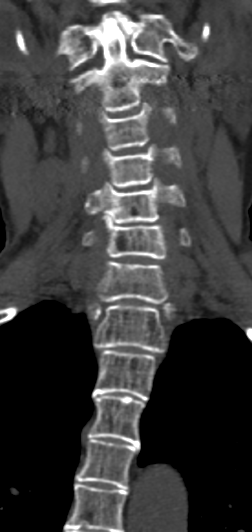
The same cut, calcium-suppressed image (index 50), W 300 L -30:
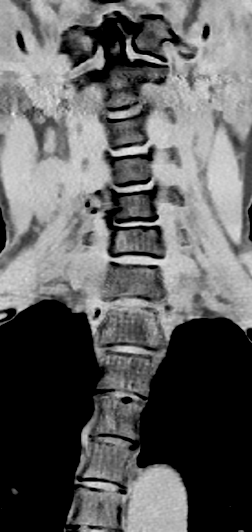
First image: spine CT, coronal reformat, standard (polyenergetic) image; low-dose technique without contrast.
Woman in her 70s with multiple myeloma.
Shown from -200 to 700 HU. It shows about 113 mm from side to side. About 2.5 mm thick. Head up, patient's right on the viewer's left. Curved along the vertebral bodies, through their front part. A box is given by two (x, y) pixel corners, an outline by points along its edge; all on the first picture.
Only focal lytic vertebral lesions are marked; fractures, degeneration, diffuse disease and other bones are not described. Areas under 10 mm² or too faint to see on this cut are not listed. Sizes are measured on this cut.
The image shows C1 to T5.
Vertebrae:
C1: (60, 12)-(196, 67)
C2: (70, 18)-(169, 110)
C3: (100, 103)-(174, 150)
C4: (84, 147)-(180, 187)
C5: (84, 180)-(184, 222)
C6: (82, 221)-(191, 258)
C7: (97, 263)-(167, 303)
T1: (93, 306)-(167, 351)
T2: (94, 351)-(154, 399)
T3: (89, 396)-(143, 443)
T4: (76, 439)-(136, 487)
T5: (66, 485)-(127, 531)
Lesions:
0.5 x 0.3 cm lytic lesion, at (80, 37)-(90, 45). Lytic lesion, 0.6 x 0.4 cm, at (113, 76)-(125, 87). Lytic lesion, 0.4 x 0.3 cm, at (130, 206)-(138, 215). 0.9 x 0.6 cm lytic lesion, at (115, 232)-(128, 250). 0.5 x 0.3 cm lytic lesion, at (106, 326)-(112, 335). Lytic lesion, 1.4 x 0.6 cm, at (147, 316)-(161, 345). 0.6 x 0.4 cm lytic lesion, seen as 2 separate areas, of which the first was measured, (115, 358)-(126, 366) and (129, 359)-(138, 371). 0.6 x 0.2 cm lytic lesion, at (108, 415)-(113, 428). Lytic lesion, 0.6 x 0.5 cm, at (80, 511)-(92, 521).
In all, nine lytic lesions on this image. Largest: 1.4 x 0.6 cm.